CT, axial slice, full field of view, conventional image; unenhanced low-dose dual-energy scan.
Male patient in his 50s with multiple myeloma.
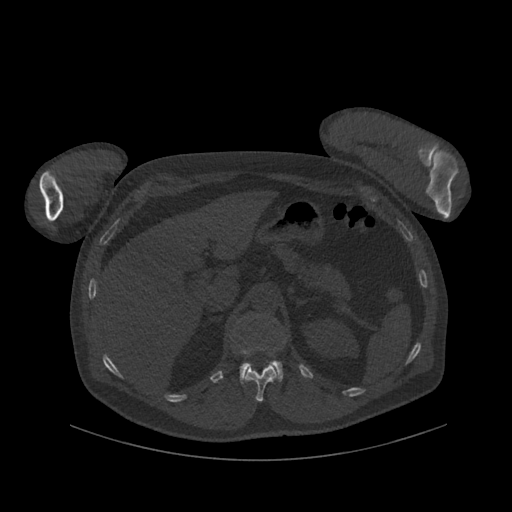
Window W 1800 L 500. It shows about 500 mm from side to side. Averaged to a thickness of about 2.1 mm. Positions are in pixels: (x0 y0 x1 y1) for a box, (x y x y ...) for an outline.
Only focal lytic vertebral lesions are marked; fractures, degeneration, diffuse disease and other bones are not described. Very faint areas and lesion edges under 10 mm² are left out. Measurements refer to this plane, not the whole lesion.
The slice lies in the thoracic and lumbar spine.
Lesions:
No focal lytic lesion is marked on this image.